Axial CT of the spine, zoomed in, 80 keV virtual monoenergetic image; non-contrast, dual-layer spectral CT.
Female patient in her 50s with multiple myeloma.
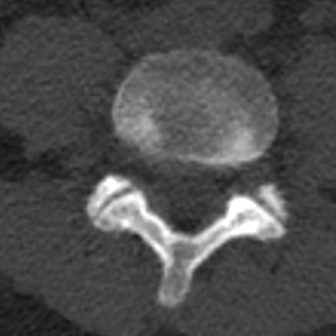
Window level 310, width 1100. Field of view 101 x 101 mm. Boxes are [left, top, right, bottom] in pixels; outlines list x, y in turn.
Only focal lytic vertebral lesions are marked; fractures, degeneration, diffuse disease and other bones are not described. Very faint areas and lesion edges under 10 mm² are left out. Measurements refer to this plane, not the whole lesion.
The slice lies in the lumbar spine.
The slice cuts parts of L4 and L5.
L4 lies at [97, 50, 283, 306].
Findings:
No lytic lesion is recorded on this cut.